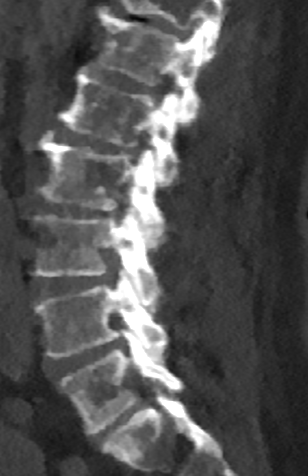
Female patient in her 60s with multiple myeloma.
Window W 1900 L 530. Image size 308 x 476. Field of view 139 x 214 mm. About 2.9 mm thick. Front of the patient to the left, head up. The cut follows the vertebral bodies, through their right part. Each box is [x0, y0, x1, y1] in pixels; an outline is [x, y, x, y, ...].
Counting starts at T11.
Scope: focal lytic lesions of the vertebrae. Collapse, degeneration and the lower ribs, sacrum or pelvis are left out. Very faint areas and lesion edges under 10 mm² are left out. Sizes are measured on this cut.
Sagittal reconstruction of a spine CT, virtual monoenergetic reconstruction at 40 keV; non-contrast, dual-layer spectral CT.
Levels shown: T11 to L5.
Levels:
T11: [123, 0, 224, 58]
T12: [97, 8, 205, 122]
L1: [60, 70, 178, 185]
L2: [40, 133, 163, 246]
L3: [34, 210, 159, 306]
L4: [36, 272, 165, 358]
L5: [60, 332, 181, 432]
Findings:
Focal osteolytic lesion, partly visible, outline [151, 0, 208, 0, 213, 4, 213, 9, 195, 10, 190, 14, 186, 22, 181, 23, 173, 14, 163, 10, 158, 3]. 9 mm focal osteolytic lesion, at [113, 33, 132, 45]. 15 mm focal osteolytic lesion, outline [149, 36, 154, 36, 158, 39, 155, 41, 158, 43, 159, 47, 152, 48, 147, 46, 146, 49, 148, 53, 141, 54, 138, 57, 148, 61, 145, 65, 138, 65, 136, 61, 132, 60, 132, 57, 138, 48, 151, 41, 148, 38]. Focal osteolytic lesion, 23 mm, seen as 2 separate areas, of which the first was measured, outline [110, 96, 118, 98, 128, 97, 132, 101, 130, 104, 126, 103, 124, 109, 113, 118, 120, 127, 115, 129, 109, 122, 104, 122, 96, 131, 91, 130, 88, 127, 91, 126, 92, 123, 84, 119, 86, 111, 92, 111, 96, 107, 101, 107, 105, 110, 108, 107, 106, 103] and outline [135, 109, 139, 109, 144, 117, 131, 127, 135, 137, 125, 142, 123, 141, 123, 136, 125, 134, 128, 117]. Focal osteolytic lesion, 20 mm, outline [88, 160, 101, 161, 112, 168, 115, 168, 117, 165, 120, 166, 120, 174, 115, 181, 115, 188, 111, 191, 111, 196, 108, 196, 107, 190, 102, 185, 93, 188, 91, 193, 84, 192, 84, 187, 86, 185, 84, 175, 86, 173, 86, 162]. Focal osteolytic lesion, 14 mm, outline [39, 224, 45, 224, 57, 235, 55, 247, 49, 254, 40, 245]. 15 mm focal osteolytic lesion, outline [100, 380, 116, 386, 118, 388, 118, 393, 111, 399, 106, 399, 100, 407, 97, 407, 87, 396, 90, 382, 96, 383].
Total: seven focal osteolytic lesions.